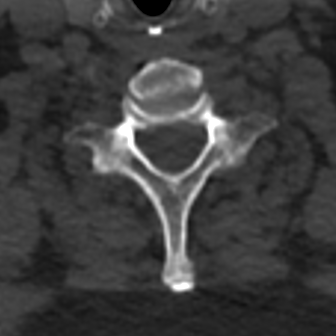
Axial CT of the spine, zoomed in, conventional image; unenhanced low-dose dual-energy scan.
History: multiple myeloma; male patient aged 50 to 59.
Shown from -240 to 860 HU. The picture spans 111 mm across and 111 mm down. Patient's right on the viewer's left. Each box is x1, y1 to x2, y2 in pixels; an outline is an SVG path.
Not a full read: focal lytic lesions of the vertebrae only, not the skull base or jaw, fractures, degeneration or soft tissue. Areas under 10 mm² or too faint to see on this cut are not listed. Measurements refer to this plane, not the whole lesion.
The slice lies in the cervical spine.
Lesions:
No lytic lesion is recorded on this cut.